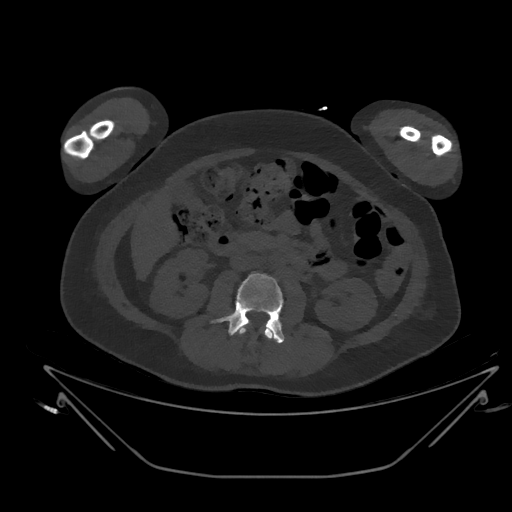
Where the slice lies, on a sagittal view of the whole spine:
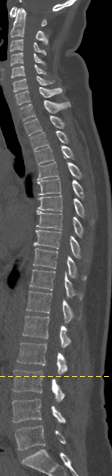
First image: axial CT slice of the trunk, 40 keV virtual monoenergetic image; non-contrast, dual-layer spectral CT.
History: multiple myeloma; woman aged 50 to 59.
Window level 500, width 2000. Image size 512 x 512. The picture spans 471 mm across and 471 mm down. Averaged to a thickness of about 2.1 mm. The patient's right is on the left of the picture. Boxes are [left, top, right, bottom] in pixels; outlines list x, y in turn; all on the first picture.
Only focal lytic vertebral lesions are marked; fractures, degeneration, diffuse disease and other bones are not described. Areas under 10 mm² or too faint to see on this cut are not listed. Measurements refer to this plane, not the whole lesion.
The slice cuts parts of L2 and L3.
L3 lies at [212, 274, 283, 342].
Findings:
No lytic lesion is recorded on this cut.